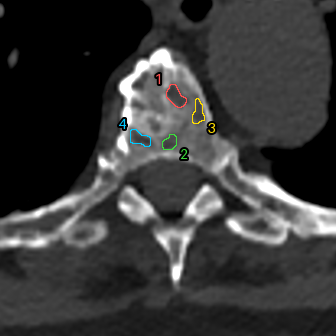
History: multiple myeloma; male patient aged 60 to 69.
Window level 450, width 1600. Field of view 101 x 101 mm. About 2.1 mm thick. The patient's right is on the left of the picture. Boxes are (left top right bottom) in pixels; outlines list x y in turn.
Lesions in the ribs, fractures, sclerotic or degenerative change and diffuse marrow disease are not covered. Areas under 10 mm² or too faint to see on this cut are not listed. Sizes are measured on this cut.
Axial CT of the spine, zoomed in, monoenergetic 40 keV image; non-contrast, dual-layer spectral CT.
The slice lies in the thoracic spine.
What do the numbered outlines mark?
1. 7 mm osteolytic lesion, at (167 85 185 106).
2. 5 mm osteolytic lesion, at (163 135 175 148).
3. 7 mm osteolytic lesion, at (193 99 203 122).
4. 7 mm osteolytic lesion, at (131 130 149 145).